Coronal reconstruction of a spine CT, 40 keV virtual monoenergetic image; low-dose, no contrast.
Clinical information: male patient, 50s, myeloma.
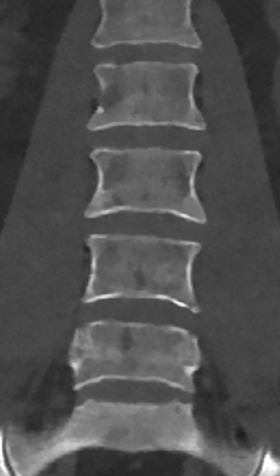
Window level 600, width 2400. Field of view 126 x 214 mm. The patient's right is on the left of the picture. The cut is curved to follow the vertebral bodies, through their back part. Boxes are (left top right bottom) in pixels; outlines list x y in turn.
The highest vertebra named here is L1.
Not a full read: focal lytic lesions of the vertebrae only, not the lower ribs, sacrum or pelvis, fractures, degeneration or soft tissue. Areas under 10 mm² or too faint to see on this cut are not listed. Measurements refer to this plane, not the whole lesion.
Levels shown: L1 to L5.
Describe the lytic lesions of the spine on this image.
12 by 8 mm osteolytic lesion, at (102 85 122 109). 9 by 7 mm osteolytic lesion, at (106 161 120 180). 15 by 4 mm osteolytic lesion, at (178 161 187 193). Osteolytic lesion, 7 by 5 mm, at (104 242 116 253). 8 by 4 mm osteolytic lesion, at (134 271 144 289). 11 by 6 mm osteolytic lesion, at (119 328 133 351).
Summary: six osteolytic lesions. Largest: 15 by 4 mm.